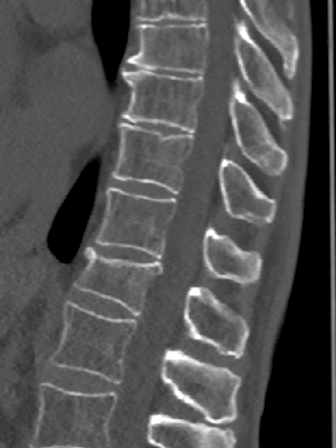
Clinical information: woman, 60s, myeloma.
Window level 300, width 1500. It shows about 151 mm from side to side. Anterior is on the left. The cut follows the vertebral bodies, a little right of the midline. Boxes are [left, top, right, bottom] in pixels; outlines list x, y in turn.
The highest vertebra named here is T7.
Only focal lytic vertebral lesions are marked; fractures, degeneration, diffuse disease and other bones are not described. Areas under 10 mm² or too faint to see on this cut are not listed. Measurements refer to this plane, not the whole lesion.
Sagittal CT reformat of the spine, conventional reconstruction; low-dose technique without contrast.
The image shows T7 to L2.
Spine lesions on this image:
- Partly shown lytic lesion, in 2 parts, [154, 0, 186, 14] and [145, 0, 151, 15].
- 13 mm lytic lesion, at [152, 33, 168, 60].
- 5 mm lytic lesion, at [183, 56, 192, 66].
- 12 mm lytic lesion, in 2 parts (size of the first), [143, 90, 155, 114] and [158, 102, 167, 110].
- 22 mm lytic lesion, outline [129, 131, 133, 131, 134, 137, 142, 141, 142, 152, 146, 155, 141, 158, 142, 160, 140, 162, 141, 165, 146, 166, 147, 168, 143, 173, 142, 178, 132, 175, 133, 168, 128, 162, 126, 153, 130, 151, 132, 147, 131, 139, 128, 136].
- 5 mm lytic lesion, at [149, 145, 157, 154].
- 5 mm lytic lesion, at [150, 238, 157, 249].
- 7 mm lytic lesion, at [94, 273, 105, 285].
- 9 mm lytic lesion, at [85, 347, 102, 362].
- 8 mm lytic lesion, at [39, 429, 55, 443].
- 17 mm lytic lesion, outline [46, 399, 55, 399, 57, 402, 63, 402, 66, 399, 71, 400, 73, 403, 73, 413, 67, 415, 67, 417, 72, 420, 72, 426, 69, 429, 64, 429, 56, 416, 57, 413, 53, 409, 46, 407].
- Partly shown lytic lesion, at [169, 434, 192, 447].